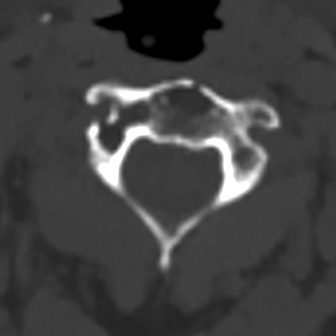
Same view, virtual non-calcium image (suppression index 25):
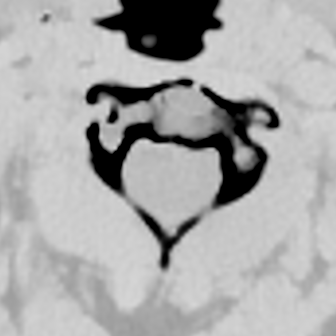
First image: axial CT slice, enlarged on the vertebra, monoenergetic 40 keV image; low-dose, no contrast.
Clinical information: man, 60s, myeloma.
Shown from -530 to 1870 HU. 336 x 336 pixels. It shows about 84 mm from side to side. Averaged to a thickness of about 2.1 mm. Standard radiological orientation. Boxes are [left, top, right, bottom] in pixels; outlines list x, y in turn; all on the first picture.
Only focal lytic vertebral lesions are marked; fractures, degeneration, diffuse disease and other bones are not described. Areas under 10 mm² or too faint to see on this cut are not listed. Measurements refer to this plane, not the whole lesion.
The slice passes through C2.
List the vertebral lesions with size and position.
[{"label": "osteolytic lesion", "size": "1.4 x 0.6 cm", "location": "outline [132, 104, 146, 104, 151, 114, 139, 122, 127, 123, 121, 129, 117, 144, 107, 145, 102, 137, 103, 126, 112, 127, 118, 120, 118, 110]"},
{"label": "osteolytic lesion", "size": "1.3 x 1.2 cm", "location": "outline [172, 88, 196, 88, 211, 103, 210, 110, 197, 120, 199, 128, 193, 134, 165, 128, 165, 114, 158, 102, 166, 103, 163, 93]"}]